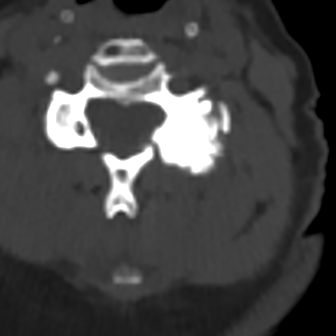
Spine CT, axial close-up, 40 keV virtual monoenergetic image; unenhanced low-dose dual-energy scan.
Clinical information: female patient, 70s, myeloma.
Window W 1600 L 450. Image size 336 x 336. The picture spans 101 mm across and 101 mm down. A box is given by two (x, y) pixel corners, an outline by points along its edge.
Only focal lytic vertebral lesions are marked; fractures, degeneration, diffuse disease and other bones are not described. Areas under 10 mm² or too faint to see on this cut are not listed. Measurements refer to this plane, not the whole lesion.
Region: cervical spine.
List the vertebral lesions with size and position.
No lytic lesion is recorded on this cut.